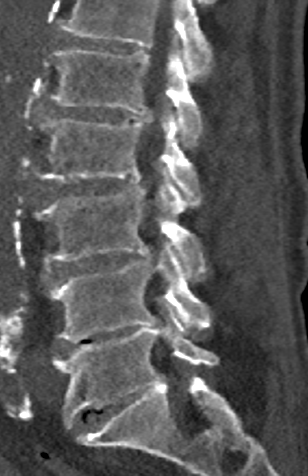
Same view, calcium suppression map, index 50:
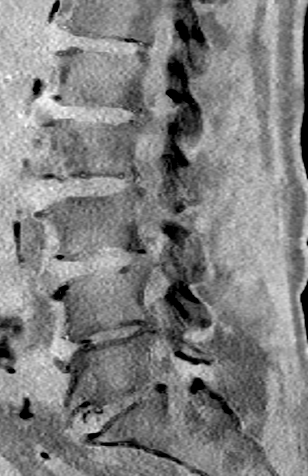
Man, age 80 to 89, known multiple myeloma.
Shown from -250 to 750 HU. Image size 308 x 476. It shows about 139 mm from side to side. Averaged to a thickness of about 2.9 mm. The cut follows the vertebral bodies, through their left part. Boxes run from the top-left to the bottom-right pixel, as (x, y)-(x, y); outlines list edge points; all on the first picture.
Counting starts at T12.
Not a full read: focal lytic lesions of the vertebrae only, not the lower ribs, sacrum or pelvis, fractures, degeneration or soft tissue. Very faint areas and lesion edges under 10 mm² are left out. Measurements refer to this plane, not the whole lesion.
First image: spine CT, sagittal reformat, conventional image; unenhanced low-dose dual-energy scan.
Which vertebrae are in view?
Levels shown: T12 to L5.
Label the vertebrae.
T12: (60, 0)-(210, 80); L1: (51, 47)-(202, 145); L2: (38, 114)-(200, 205); L3: (36, 178)-(206, 279); L4: (49, 243)-(210, 342); L5: (53, 307)-(219, 427)
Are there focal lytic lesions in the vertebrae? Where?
No focal lytic lesion is marked on this image.